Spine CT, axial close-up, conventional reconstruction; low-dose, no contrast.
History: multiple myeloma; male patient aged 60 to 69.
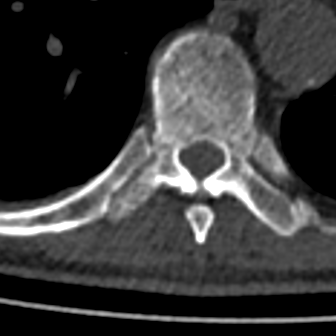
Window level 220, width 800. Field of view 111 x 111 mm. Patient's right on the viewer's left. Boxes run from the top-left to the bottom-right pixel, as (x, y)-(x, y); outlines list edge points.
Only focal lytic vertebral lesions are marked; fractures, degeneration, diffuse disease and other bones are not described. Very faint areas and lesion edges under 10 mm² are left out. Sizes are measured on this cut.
The slice lies in the thoracic spine.
Levels in the slice: T8 and T9.
The vertebra's cross-section is at (112, 34)-(299, 234).
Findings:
No focal lytic lesion is marked on this image.